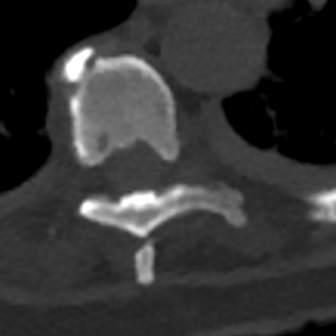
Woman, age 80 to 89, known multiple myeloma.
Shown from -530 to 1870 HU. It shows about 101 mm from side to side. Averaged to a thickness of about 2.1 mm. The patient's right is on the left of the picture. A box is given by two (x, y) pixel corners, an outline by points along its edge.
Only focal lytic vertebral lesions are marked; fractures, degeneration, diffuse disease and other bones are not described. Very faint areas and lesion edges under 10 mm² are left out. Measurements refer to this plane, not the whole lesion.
Spine CT, axial close-up, virtual monoenergetic reconstruction at 40 keV; unenhanced low-dose dual-energy scan.
Region: thoracic spine.
The slice cuts parts of T5 and T6.
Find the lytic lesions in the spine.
[{"label": "osteolytic lesion", "size": "6 by 3 mm", "location": "(98, 132)-(107, 149)"}]